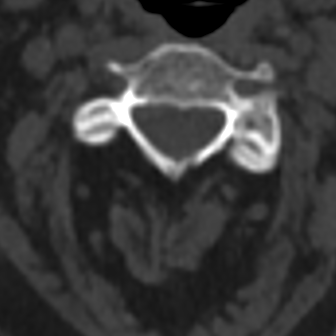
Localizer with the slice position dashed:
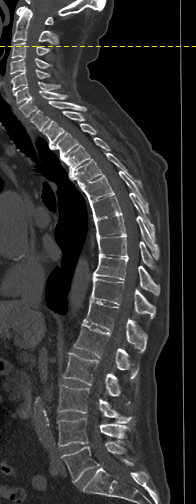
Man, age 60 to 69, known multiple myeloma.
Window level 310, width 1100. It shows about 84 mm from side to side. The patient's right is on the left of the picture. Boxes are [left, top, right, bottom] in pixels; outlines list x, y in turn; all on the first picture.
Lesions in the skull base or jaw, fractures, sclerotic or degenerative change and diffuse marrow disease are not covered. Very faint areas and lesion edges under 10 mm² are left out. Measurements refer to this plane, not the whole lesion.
Top picture: spine CT, axial close-up, standard (polyenergetic) image; non-contrast, dual-layer spectral CT.
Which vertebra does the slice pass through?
Levels in the slice: C2 and C3.
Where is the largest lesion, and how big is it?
No focal lytic lesion is marked on this image.